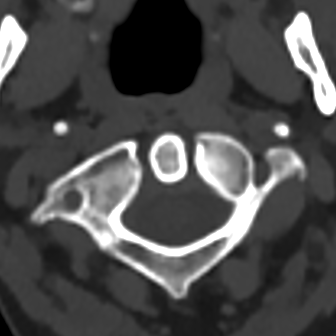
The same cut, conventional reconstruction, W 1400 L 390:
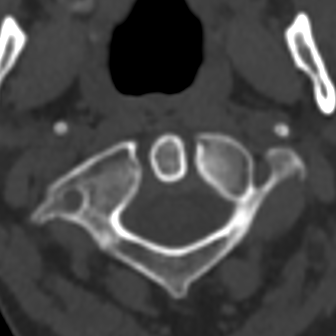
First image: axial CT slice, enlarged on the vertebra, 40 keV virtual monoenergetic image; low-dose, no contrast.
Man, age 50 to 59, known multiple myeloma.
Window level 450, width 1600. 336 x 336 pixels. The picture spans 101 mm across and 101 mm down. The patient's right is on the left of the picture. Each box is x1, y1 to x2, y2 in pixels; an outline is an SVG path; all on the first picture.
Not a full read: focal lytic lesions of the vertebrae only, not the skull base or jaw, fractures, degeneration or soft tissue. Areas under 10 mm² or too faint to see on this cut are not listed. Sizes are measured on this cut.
The slice cuts parts of C1 and C2.
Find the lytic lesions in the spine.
No lytic lesion was outlined on this cut.